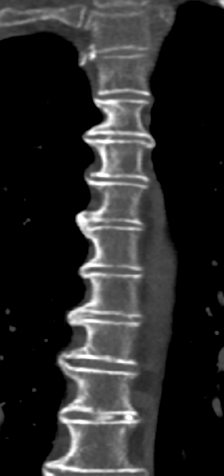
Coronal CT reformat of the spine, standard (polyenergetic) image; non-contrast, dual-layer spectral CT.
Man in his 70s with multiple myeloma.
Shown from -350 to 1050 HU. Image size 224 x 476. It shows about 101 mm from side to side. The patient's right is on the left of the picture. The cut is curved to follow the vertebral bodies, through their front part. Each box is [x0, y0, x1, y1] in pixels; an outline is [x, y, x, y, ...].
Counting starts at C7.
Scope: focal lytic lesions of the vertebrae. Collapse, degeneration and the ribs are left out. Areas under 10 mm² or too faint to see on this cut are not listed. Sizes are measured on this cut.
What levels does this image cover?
Vertebrae in view: C7 to T10.
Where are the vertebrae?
C7: [93, 0, 146, 6]; T1: [86, 12, 152, 53]; T2: [97, 54, 151, 94]; T3: [86, 99, 149, 137]; T4: [86, 139, 149, 180]; T5: [78, 181, 145, 224]; T6: [78, 219, 140, 269]; T7: [70, 272, 140, 316]; T8: [61, 317, 137, 364]; T9: [59, 362, 136, 418]; T10: [44, 418, 140, 473]
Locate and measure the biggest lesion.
Lytic lesion, 19 x 12 mm, at [83, 426, 111, 462].
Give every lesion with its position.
- Lytic lesion, 9 x 6 mm, at [97, 386, 110, 402].
- Lytic lesion, 19 x 12 mm, at [83, 426, 111, 462].